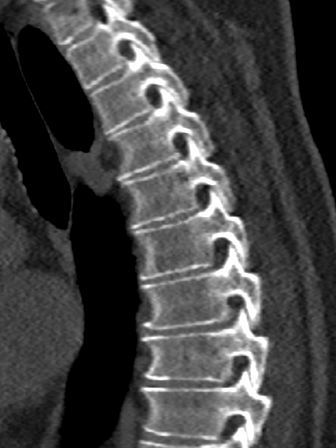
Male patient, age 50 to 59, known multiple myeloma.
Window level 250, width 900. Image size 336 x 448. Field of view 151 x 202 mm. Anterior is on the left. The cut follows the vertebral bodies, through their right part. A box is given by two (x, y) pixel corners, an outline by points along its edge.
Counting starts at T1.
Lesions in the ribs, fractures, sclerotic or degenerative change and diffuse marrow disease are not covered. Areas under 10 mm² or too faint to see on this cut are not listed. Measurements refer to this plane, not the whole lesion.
Spine CT, sagittal reformat, conventional image; low-dose technique without contrast.
The image shows T1 to T10.
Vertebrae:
T1: (43, 0)-(133, 43); T2: (66, 5)-(159, 89); T3: (91, 45)-(187, 133); T4: (110, 89)-(213, 178); T5: (123, 138)-(233, 226); T6: (136, 192)-(248, 278); T7: (143, 247)-(261, 329); T8: (143, 310)-(267, 388); T9: (143, 371)-(270, 443); T10: (140, 426)-(248, 447)
Lesions:
Osteolytic lesion, partly visible, at (49, 0)-(76, 13). Osteolytic lesion, 5 by 3 mm, at (177, 173)-(187, 182). 4 by 3 mm osteolytic lesion, at (182, 352)-(189, 360).
In all, three osteolytic lesions on this image.